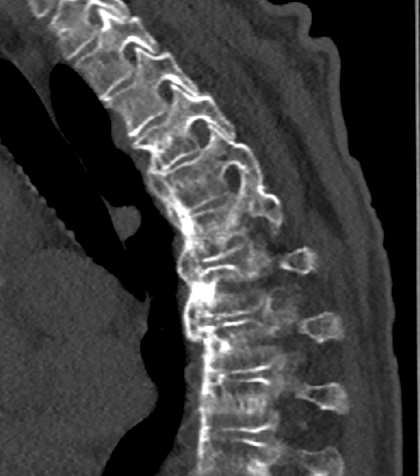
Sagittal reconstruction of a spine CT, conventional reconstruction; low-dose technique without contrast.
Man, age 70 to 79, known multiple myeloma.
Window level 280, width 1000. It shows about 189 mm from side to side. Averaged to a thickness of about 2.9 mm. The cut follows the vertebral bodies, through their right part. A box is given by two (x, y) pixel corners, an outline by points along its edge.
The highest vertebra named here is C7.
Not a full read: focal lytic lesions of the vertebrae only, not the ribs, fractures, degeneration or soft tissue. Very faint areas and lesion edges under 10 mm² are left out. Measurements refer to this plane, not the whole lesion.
Vertebrae in view: C7 to T10.
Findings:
[{"label": "focal osteolytic lesion", "size": "partly visible", "location": "(38, 0)-(44, 9)"},
{"label": "focal osteolytic lesion", "size": "9 x 6 mm", "location": "(100, 50)-(118, 63)"},
{"label": "focal osteolytic lesion", "size": "5 x 2 mm", "location": "(197, 217)-(207, 222)"},
{"label": "focal osteolytic lesion", "size": "8 x 5 mm", "location": "(243, 295)-(257, 307)"},
{"label": "focal osteolytic lesion", "size": "6 x 5 mm", "location": "seen as 2 separate areas, of which the first was measured, (221, 442)-(231, 452) and (215, 386)-(220, 397)"}]